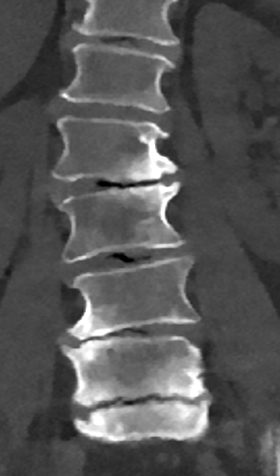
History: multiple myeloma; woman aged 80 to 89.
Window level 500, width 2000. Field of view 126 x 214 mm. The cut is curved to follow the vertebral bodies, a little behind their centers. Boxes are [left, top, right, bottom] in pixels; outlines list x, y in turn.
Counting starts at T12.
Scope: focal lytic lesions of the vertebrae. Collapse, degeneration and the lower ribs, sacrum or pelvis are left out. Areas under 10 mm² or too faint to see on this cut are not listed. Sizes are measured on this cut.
Coronal reconstruction of a spine CT, monoenergetic 40 keV image; non-contrast, dual-layer spectral CT.
Vertebrae in view: T12 to L5.
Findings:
[{"label": "osteolytic lesion", "size": "1.2 x 0.7 cm", "location": "[118, 137, 145, 152]"}]